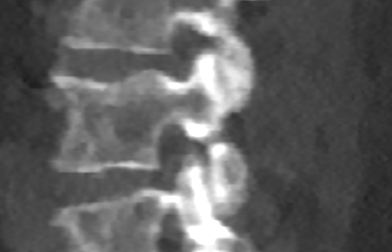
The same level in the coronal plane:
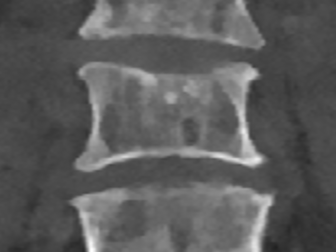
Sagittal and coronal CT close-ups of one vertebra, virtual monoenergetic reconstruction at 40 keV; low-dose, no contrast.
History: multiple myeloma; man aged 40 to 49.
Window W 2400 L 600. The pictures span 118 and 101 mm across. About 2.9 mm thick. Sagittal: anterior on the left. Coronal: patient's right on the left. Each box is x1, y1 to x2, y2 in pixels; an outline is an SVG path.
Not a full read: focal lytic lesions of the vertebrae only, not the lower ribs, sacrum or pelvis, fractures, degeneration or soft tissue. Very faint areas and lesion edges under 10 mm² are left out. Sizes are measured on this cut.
Lumbar spine.
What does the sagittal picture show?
- Partly shown focal lytic lesion, outline M102 0H142L133 7L132 16L124 18L121 25L117 24L120 8L105 11V3Z.
- 18 x 13 mm focal lytic lesion, in 3 parts (size of the first), x1=107 y1=96 x2=165 y2=143, x1=78 y1=93 x2=99 y2=129 and x1=98 y1=146 x2=135 y2=161.
- 7 x 6 mm focal lytic lesion, at x1=78 y1=212 x2=96 y2=235.
- 5 x 4 mm focal lytic lesion, at x1=133 y1=203 x2=149 y2=219.
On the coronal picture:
Partly shown focal lytic lesion, at x1=109 y1=0 x2=127 y2=27.
Partly shown focal lytic lesion, outline M219 0L231 2L219 13L223 20L222 27L215 33L210 21Z.
8 x 5 mm focal lytic lesion, at x1=183 y1=119 x2=199 y2=145.
19 x 8 mm focal lytic lesion, at x1=210 y1=84 x2=238 y2=147.
15 x 10 mm focal lytic lesion, at x1=109 y1=200 x2=146 y2=240.
Partly shown focal lytic lesion, at x1=171 y1=226 x2=190 y2=251.